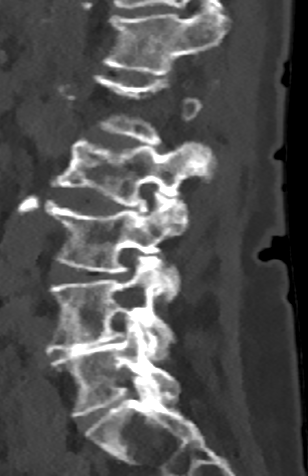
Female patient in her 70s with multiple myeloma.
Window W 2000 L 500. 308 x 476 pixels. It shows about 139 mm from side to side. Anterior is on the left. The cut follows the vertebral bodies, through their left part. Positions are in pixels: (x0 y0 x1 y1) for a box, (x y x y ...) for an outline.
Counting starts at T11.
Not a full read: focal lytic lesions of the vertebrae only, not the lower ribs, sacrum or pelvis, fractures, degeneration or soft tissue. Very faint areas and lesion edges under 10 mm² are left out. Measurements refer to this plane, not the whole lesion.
Spine CT, sagittal reformat, monoenergetic 40 keV image; unenhanced low-dose dual-energy scan.
Levels shown: T11 to L5.
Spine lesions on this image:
27 x 10 mm focal osteolytic lesion, in 2 parts (size of the first), outline (137 160 143 161 145 166 145 173 142 176 133 171 129 171 123 177 118 176 114 183 111 183 109 177 105 176 102 179 104 182 101 184 86 177 86 170 102 164 109 164 121 169 125 165 134 163) and (120 181 132 196). 18 x 9 mm focal osteolytic lesion, at (87 222 121 242). Focal osteolytic lesion, 19 x 11 mm, at (79 296 102 337). 14 x 9 mm focal osteolytic lesion, at (114 287 143 308).
Summary: four focal osteolytic lesions. The largest measures 27 x 10 mm.